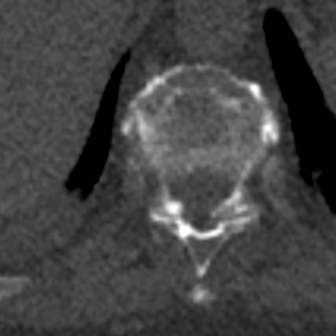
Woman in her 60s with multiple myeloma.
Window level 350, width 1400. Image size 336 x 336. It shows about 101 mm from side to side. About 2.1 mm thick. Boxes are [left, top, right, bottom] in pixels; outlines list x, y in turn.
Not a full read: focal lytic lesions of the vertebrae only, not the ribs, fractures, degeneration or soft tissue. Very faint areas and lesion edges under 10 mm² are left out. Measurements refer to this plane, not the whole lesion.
Transverse CT image centered on the spine, standard (polyenergetic) image; low-dose technique without contrast.
The slice lies in the thoracic spine.
Levels in the slice: T10 and T11.
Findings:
No focal lytic lesion is marked on this image.